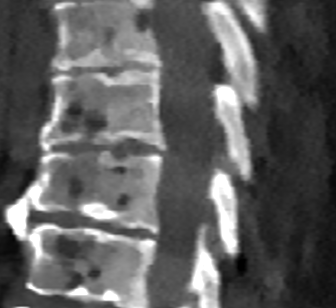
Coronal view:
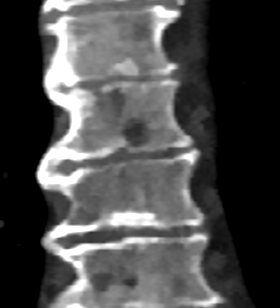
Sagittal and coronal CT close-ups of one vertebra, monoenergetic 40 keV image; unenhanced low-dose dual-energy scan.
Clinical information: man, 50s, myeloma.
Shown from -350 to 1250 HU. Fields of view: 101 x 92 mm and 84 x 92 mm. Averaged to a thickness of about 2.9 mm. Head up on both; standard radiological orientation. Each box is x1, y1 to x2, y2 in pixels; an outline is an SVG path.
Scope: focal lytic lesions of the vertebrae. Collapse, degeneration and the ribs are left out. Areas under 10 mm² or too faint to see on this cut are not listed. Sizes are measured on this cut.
Region: thoracic spine.
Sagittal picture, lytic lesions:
5 x 3 mm focal osteolytic lesion, at x1=137 y1=14 x2=148 y2=29. Focal osteolytic lesion, 13 x 7 mm, in 2 parts (size of the first), outline M77 100H80L86 112L95 111L106 122V125L96 131L91 138L88 137V131L83 124L84 118L73 120L67 112Z and x1=62 y1=121 x2=76 y2=132. Focal osteolytic lesion, 6 x 4 mm, at x1=68 y1=179 x2=83 y2=197. Focal osteolytic lesion, 8 x 6 mm, at x1=55 y1=235 x2=80 y2=258. 7 x 5 mm focal osteolytic lesion, at x1=64 y1=271 x2=82 y2=290.
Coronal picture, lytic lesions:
Focal osteolytic lesion, 4 x 3 mm, at x1=135 y1=24 x2=145 y2=36. 9 x 8 mm focal osteolytic lesion, in 2 parts (size of the first), x1=122 y1=118 x2=150 y2=146 and x1=109 y1=88 x2=124 y2=110. 7 x 6 mm focal osteolytic lesion, at x1=89 y1=273 x2=111 y2=293.